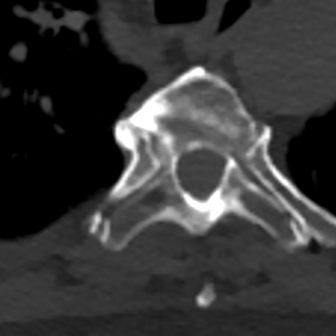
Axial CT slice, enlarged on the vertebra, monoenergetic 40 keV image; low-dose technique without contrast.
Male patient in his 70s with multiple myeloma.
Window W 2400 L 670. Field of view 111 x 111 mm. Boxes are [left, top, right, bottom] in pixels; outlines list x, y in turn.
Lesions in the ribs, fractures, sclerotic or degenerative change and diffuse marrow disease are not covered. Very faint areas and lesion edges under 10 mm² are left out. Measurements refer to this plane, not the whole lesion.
Thoracic spine.
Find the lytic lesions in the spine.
Osteolytic lesion, 10 x 7 mm, at [205, 88, 233, 110].
In all, one osteolytic lesion on this image.